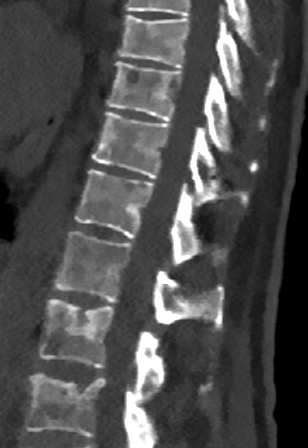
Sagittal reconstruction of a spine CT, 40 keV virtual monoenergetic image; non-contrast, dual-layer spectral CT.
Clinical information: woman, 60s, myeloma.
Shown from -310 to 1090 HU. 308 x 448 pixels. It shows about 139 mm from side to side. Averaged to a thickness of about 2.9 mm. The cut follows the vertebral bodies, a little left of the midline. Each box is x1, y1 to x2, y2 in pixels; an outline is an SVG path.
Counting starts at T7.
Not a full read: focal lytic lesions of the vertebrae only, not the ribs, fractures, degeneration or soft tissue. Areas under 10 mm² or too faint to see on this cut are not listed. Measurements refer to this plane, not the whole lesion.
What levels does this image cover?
Vertebrae in view: T7 to L2.
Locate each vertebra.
T7: x1=127 y1=0 x2=247 y2=37; T8: x1=118 y1=17 x2=239 y2=93; T9: x1=107 y1=64 x2=256 y2=171; T10: x1=92 y1=113 x2=245 y2=202; T11: x1=75 y1=170 x2=225 y2=262; T12: x1=55 y1=232 x2=223 y2=326; L1: x1=40 y1=300 x2=165 y2=401; L2: x1=27 y1=374 x2=154 y2=447
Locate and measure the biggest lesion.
Lytic lesion, 14 x 6 mm, outline M59 328H62L65 334L61 338V345L56 354L45 352L44 350L49 342L51 334Z.
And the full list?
- Lytic lesion, 6 x 5 mm, at x1=127 y1=70 x2=138 y2=82.
- Lytic lesion, 9 x 6 mm, at x1=198 y1=164 x2=213 y2=181.
- Lytic lesion, 14 x 6 mm, outline M59 328H62L65 334L61 338V345L56 354L45 352L44 350L49 342L51 334Z.
- Lytic lesion, 8 x 6 mm, at x1=44 y1=405 x2=58 y2=418.